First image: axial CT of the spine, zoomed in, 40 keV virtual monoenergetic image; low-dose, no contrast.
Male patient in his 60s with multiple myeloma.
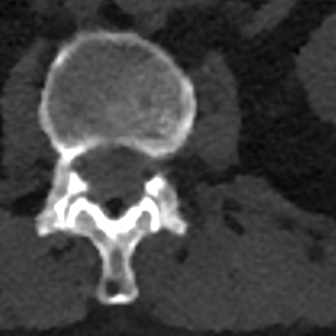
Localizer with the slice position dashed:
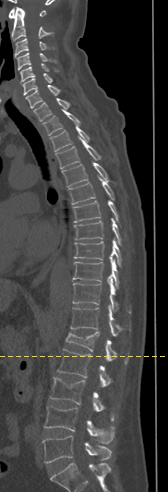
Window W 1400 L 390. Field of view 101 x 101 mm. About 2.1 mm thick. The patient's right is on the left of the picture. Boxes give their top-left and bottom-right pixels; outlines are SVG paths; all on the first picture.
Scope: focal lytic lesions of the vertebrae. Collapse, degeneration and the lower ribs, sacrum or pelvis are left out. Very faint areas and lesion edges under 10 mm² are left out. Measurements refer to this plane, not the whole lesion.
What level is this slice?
The slice cuts parts of L1 and L2.
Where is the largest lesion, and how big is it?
Osteolytic lesion, 5 mm, at x1=106 y1=282 x2=121 y2=293.